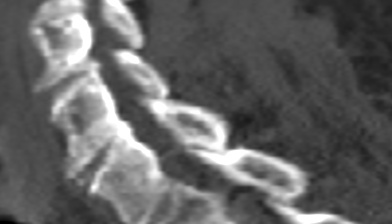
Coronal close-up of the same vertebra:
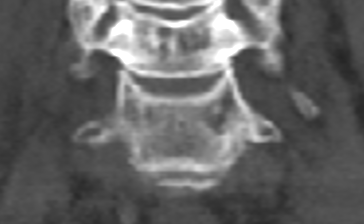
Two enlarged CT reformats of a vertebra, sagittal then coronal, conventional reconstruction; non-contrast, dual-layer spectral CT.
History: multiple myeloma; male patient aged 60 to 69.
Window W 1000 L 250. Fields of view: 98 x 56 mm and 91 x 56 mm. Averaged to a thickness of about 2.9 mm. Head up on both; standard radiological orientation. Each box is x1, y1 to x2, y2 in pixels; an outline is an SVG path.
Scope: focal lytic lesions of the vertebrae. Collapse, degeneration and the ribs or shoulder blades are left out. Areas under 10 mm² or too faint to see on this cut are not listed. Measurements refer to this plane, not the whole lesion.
Cervical and thoracic spine.
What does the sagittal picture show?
- 0.6 x 0.3 cm focal osteolytic lesion, at x1=41 y1=23 x2=58 y2=42.
- 0.5 x 0.3 cm focal osteolytic lesion, at x1=68 y1=112 x2=82 y2=129.
- 0.7 x 0.4 cm focal osteolytic lesion, at x1=180 y1=198 x2=201 y2=221.
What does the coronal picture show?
1.0 x 0.5 cm focal osteolytic lesion, outline M225 92L233 95V110L221 128L214 129L207 124L206 117L222 111V94Z.
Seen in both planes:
Sagittal x1=68 y1=112 x2=82 y2=129 matches coronal x1=206 y1=92 x2=234 y2=129; AP 4 mm, transverse 7 mm, craniocaudal 9 mm.